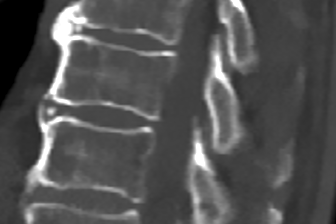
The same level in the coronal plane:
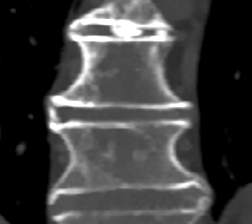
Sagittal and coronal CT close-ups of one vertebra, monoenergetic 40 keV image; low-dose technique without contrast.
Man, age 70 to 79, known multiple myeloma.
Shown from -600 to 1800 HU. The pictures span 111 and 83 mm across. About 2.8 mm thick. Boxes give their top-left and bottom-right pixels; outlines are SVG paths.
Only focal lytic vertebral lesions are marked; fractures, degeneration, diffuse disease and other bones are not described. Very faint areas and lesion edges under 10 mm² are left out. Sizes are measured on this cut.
The pictures show the thoracic spine.
The pictures are centered on T10. Neighbors in view: T9, T11 and T12.
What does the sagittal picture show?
- 10 x 8 mm focal lytic lesion, in 2 parts (size of the first), x1=73 y1=42 x2=98 y2=67 and x1=68 y1=77 x2=87 y2=91.
- Partly shown focal lytic lesion, at x1=36 y1=214 x2=58 y2=223.
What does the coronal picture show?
20 x 14 mm focal lytic lesion, at x1=96 y1=45 x2=141 y2=96.